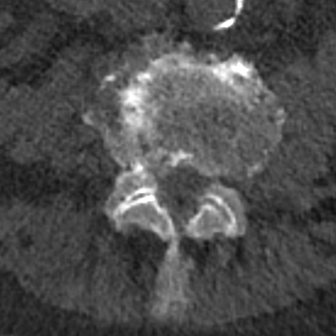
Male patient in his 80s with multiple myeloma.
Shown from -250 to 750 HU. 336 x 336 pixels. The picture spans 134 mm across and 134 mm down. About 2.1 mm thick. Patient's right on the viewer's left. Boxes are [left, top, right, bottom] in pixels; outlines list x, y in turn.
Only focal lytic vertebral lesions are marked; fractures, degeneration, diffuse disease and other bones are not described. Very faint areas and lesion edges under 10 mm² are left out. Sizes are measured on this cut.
Spine CT, axial close-up, conventional reconstruction; low-dose, no contrast.
The slice lies in the lumbar spine.
The vertebra's cross-section is at [89, 45, 263, 309].
Spine lesions on this image:
No lytic lesion was outlined on this cut.